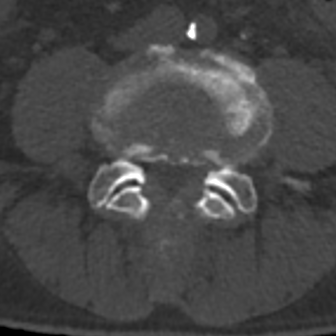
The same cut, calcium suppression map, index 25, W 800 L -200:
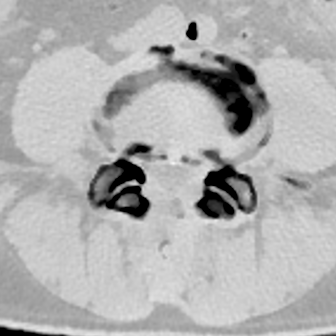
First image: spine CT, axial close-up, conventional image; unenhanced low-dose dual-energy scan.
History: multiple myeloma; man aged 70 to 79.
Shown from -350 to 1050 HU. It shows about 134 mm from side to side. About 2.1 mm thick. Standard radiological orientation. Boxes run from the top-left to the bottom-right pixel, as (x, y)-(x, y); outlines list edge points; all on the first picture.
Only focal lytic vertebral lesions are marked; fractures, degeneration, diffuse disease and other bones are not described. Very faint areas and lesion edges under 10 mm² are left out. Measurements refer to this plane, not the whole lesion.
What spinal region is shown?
The slice lies in the lumbar spine.
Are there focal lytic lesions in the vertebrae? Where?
No lytic lesion is recorded on this cut.